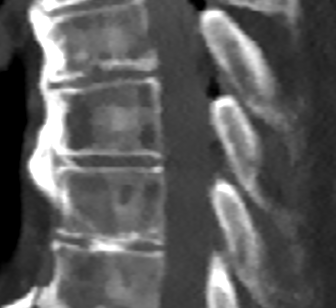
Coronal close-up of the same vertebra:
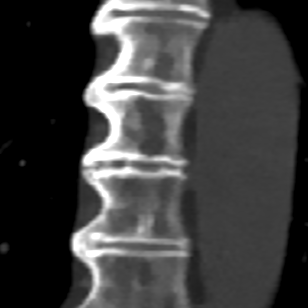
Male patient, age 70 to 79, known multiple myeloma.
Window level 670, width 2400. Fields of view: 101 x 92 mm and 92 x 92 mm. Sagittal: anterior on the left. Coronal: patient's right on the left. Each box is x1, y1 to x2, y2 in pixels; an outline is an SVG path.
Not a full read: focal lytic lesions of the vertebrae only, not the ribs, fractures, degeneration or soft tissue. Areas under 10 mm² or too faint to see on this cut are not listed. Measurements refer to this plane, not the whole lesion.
Spine CT, one level in sagittal and coronal reformats, 40 keV virtual monoenergetic image; low-dose technique without contrast.
Region: thoracic spine.
The pictures are centered on T6. Neighbors in view: T4, T5, T7 and T8.
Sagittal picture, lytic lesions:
0.9 x 0.5 cm focal osteolytic lesion, at x1=126 y1=37 x2=153 y2=58. Focal osteolytic lesion, 1.7 x 0.8 cm, at x1=66 y1=95 x2=94 y2=150. Focal osteolytic lesion, 0.6 x 0.4 cm, at x1=138 y1=86 x2=150 y2=106. Focal osteolytic lesion, 0.8 x 0.4 cm, at x1=140 y1=123 x2=153 y2=148. Focal osteolytic lesion, 0.6 x 0.4 cm, at x1=118 y1=185 x2=132 y2=203. Focal osteolytic lesion, 0.5 x 0.4 cm, at x1=144 y1=185 x2=156 y2=199. Focal osteolytic lesion, 0.8 x 0.6 cm, at x1=74 y1=257 x2=95 y2=280.
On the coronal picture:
Focal osteolytic lesion, 0.8 x 0.6 cm, at x1=154 y1=53 x2=173 y2=79. 1.8 x 0.9 cm focal osteolytic lesion, at x1=135 y1=99 x2=166 y2=156. Focal osteolytic lesion, 0.6 x 0.5 cm, at x1=122 y1=179 x2=140 y2=195. Focal osteolytic lesion, 0.6 x 0.4 cm, at x1=154 y1=214 x2=166 y2=234. Focal osteolytic lesion, 0.9 x 0.5 cm, at x1=158 y1=179 x2=173 y2=207. Focal osteolytic lesion, 1.4 x 1.1 cm, at x1=106 y1=257 x2=153 y2=292.
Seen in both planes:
Sagittal x1=66 y1=95 x2=94 y2=150 matches coronal x1=135 y1=99 x2=166 y2=156; AP 8 mm, transverse 9 mm, craniocaudal 17 mm.
Sagittal x1=74 y1=257 x2=95 y2=280 matches coronal x1=106 y1=257 x2=153 y2=292; AP 6 mm, transverse 14 mm, craniocaudal 11 mm.